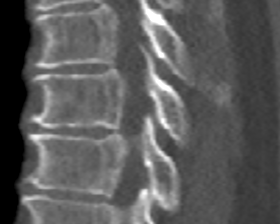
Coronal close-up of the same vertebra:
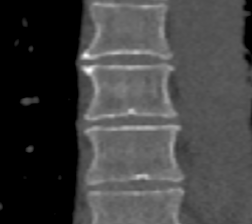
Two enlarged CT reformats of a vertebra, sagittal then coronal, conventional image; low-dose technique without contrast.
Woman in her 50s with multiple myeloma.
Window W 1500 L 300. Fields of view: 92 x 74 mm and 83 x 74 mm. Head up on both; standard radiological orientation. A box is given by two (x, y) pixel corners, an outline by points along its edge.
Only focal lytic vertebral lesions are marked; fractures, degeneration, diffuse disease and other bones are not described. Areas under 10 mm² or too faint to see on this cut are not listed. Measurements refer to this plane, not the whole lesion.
Thoracic spine.
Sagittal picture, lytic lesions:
[{"label": "focal osteolytic lesion", "size": "5 by 3 mm", "location": "(63, 107)-(74, 117)"}]
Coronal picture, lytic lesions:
[{"label": "focal osteolytic lesion", "size": "4 by 3 mm", "location": "(105, 98)-(118, 108)"}]
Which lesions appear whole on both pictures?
The lesion at (63, 107)-(74, 117) (sagittal) is the one at (105, 98)-(118, 108) (coronal): 4 mm front to back, 4 mm side to side, 3 mm tall.